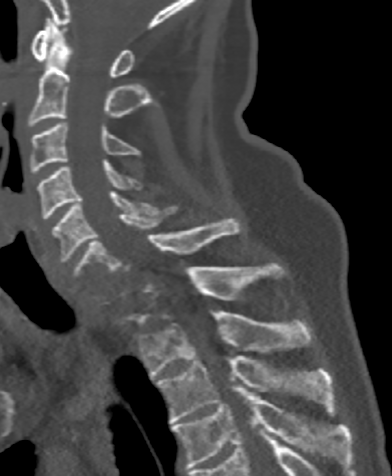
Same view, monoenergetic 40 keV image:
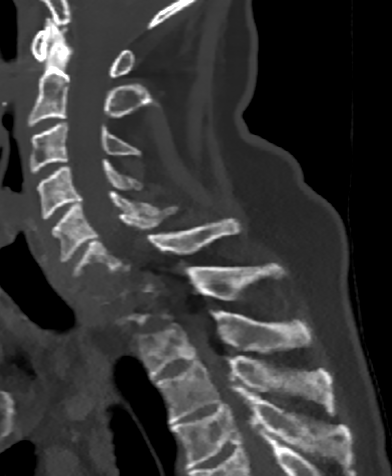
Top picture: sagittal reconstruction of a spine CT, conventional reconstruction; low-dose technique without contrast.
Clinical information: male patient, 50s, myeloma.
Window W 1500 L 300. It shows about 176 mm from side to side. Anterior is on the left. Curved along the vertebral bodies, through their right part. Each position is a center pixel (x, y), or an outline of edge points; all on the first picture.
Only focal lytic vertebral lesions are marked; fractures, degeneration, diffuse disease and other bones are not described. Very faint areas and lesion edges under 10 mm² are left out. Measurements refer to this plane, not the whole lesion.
Vertebrae in view: C1 to T5.
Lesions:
Lytic lesion, 6 mm, at center (49, 88). 6 mm lytic lesion, at center (40, 156). Lytic lesion, 30 mm, in 2 parts (size of the first), outline (92, 259) (105, 264) (110, 274) (132, 269) (141, 273) (145, 279) (145, 285) (140, 291) (142, 296) (140, 298) (129, 296) (127, 289) (118, 294) (108, 295) (85, 286) (79, 277) (83, 267) and center (142, 307). 6 mm lytic lesion, in 3 parts (size of the first), center (149, 341), center (167, 351) and center (173, 341). 12 mm lytic lesion, at center (196, 443). Lytic lesion, 11 mm, at center (215, 430).
In all, six lytic lesions on this image. The largest measures 30 mm.